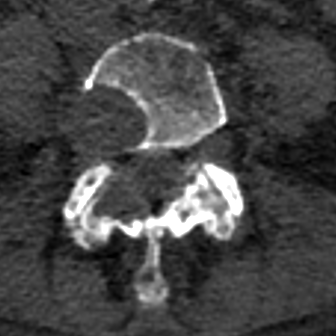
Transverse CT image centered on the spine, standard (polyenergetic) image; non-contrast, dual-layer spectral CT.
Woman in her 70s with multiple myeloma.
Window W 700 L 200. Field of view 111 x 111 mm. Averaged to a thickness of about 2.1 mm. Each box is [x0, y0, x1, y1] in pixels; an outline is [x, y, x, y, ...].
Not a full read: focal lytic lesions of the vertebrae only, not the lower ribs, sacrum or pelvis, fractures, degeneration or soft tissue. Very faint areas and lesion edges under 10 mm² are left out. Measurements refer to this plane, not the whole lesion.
Region: lumbar spine.
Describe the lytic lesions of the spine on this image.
Lytic lesion, 2.4 x 1.1 cm, at [89, 84, 147, 145].
Lytic lesion, 0.7 x 0.6 cm, at [93, 197, 112, 216].
Lytic lesion, 0.7 x 0.5 cm, at [169, 51, 186, 71].